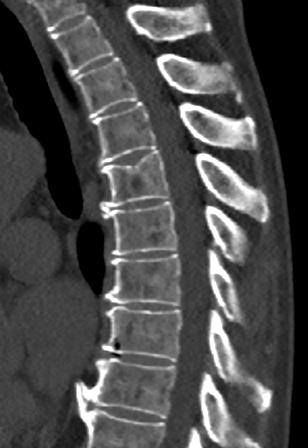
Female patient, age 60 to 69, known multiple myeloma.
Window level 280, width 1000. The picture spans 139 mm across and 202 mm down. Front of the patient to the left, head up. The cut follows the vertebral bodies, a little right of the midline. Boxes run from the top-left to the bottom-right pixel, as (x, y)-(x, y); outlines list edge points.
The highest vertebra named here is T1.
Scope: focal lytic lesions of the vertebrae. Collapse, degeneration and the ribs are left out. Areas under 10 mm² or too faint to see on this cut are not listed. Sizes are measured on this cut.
Sagittal CT reformat of the spine, conventional reconstruction; unenhanced low-dose dual-energy scan.
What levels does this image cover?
Levels shown: T1 to T10.
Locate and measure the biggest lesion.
Lytic lesion, 11 x 4 mm, at (121, 268)-(132, 290).
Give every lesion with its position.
Lytic lesion, 7 x 5 mm, at (131, 177)-(142, 191).
Lytic lesion, 7 x 5 mm, at (148, 232)-(161, 243).
Lytic lesion, 11 x 4 mm, at (121, 268)-(132, 290).
Lytic lesion, 8 x 3 mm, at (127, 318)-(136, 334).